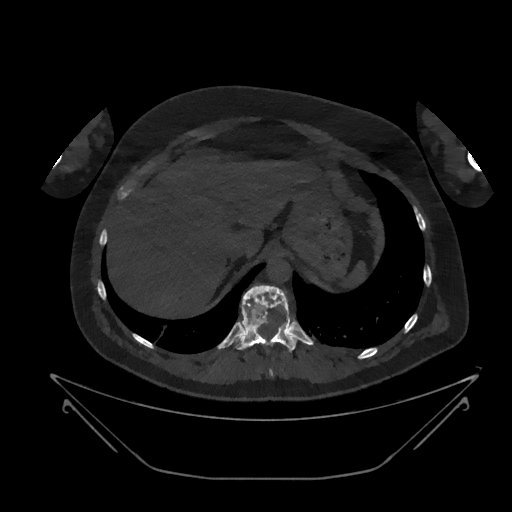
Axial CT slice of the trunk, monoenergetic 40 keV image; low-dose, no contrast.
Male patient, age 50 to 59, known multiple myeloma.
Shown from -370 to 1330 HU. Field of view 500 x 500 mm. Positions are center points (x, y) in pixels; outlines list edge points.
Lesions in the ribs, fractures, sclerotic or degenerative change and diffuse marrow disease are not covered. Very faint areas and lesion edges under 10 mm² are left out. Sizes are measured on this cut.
The slice lies in the thoracic spine.
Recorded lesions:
20 by 10 mm focal lytic lesion, at center (249, 307). Focal lytic lesion, 5 by 4 mm, seen as 2 separate areas, of which the first was measured, center (257, 316) and center (263, 312). 13 by 6 mm focal lytic lesion, seen as 2 separate areas, of which the first was measured, center (268, 297) and center (278, 298). Focal lytic lesion, 22 by 19 mm, outline (279, 304) (283, 306) (286, 310) (286, 317) (285, 321) (278, 326) (275, 323) (269, 323) (267, 320) (267, 309) (274, 308).
Summary: four focal lytic lesions. Largest: 22 by 19 mm.